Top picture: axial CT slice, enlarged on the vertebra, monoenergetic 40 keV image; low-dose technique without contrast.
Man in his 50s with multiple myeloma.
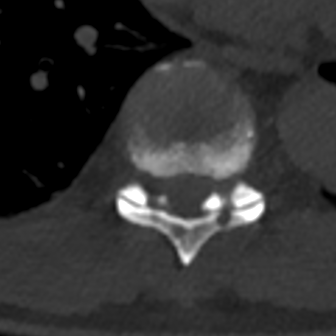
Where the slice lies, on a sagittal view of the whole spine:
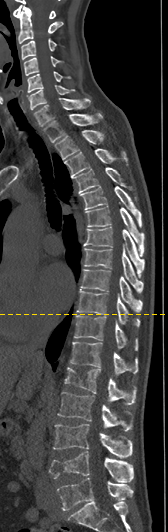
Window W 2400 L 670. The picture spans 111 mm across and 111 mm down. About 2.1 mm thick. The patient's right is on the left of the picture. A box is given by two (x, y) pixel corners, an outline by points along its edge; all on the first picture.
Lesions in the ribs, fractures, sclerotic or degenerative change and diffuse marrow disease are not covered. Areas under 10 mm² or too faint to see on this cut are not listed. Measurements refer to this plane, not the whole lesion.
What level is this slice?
Levels in the slice: T10 and T11.
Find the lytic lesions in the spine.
- Lytic lesion, 6 x 4 mm, at (217, 208)-(230, 225).